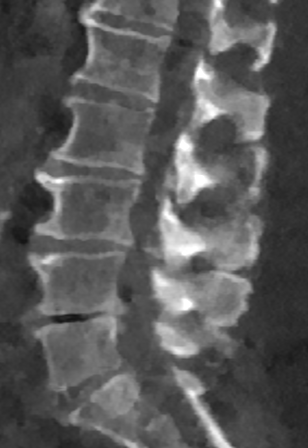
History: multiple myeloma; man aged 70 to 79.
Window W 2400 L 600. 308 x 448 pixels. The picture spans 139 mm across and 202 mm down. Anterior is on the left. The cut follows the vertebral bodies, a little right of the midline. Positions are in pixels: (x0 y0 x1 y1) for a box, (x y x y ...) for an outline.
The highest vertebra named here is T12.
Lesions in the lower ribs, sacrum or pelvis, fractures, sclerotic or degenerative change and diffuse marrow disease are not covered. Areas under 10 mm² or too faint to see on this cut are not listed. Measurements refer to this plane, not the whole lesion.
Sagittal CT reformat of the spine, 40 keV virtual monoenergetic image; low-dose, no contrast.
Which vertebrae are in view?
Levels shown: T12 to L5.
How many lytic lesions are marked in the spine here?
Two focal osteolytic lesions.
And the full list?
Focal osteolytic lesion, partly visible, at (140 0 154 17).
Focal osteolytic lesion, 7 mm, at (95 190 109 198).